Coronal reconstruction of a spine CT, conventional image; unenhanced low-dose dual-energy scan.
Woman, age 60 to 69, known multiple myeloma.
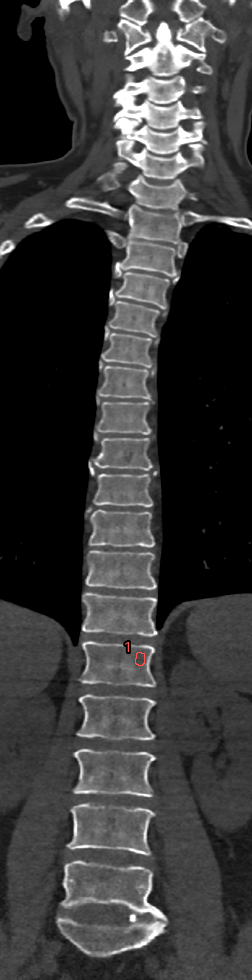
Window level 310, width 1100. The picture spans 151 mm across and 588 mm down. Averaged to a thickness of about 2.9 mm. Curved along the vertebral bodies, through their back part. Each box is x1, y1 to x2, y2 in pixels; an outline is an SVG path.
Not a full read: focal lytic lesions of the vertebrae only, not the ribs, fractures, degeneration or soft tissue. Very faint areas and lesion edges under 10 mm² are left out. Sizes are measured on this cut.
Vertebrae in view: C1 to L5.
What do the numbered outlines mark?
1. 7 x 5 mm focal osteolytic lesion, at x1=136 y1=653 x2=143 y2=664.